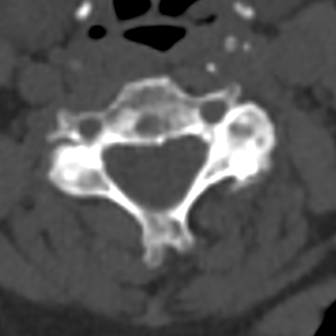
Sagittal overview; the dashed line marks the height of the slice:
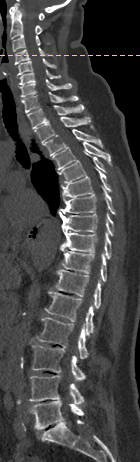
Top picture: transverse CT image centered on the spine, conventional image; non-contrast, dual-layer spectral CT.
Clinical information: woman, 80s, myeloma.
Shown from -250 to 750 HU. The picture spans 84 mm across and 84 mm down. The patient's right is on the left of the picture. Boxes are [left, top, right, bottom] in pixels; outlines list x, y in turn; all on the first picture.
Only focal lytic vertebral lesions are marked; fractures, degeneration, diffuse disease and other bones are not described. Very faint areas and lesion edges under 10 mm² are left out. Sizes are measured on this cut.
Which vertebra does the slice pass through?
Level: C4.
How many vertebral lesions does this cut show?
One lytic lesion.
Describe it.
0.8 x 0.4 cm lytic lesion, at [136, 116, 168, 134].